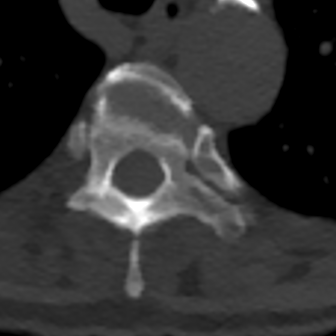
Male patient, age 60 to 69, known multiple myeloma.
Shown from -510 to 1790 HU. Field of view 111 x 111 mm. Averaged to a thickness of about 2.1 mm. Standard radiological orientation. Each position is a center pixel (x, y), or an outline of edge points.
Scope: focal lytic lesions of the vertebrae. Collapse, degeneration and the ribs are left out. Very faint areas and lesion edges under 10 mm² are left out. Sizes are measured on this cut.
Spine CT, axial close-up, virtual monoenergetic reconstruction at 40 keV; non-contrast, dual-layer spectral CT.
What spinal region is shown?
The slice lies in the thoracic spine.
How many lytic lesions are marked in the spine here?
No lytic lesion was outlined on this cut.